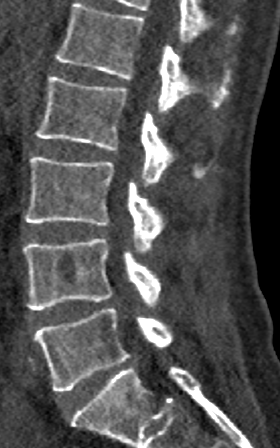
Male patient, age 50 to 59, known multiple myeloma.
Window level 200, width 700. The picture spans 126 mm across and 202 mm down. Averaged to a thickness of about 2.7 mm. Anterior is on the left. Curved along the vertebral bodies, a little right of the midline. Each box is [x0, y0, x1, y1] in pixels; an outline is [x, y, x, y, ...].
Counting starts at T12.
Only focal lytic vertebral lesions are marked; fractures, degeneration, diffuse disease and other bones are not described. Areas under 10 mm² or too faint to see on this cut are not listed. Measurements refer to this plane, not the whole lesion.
Sagittal reconstruction of a spine CT, conventional image; non-contrast, dual-layer spectral CT.
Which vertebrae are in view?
Levels shown: T12 to L5.
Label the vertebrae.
T12: [117, 0, 232, 41]
L1: [55, 4, 230, 112]
L2: [37, 76, 202, 183]
L3: [25, 158, 162, 249]
L4: [23, 239, 160, 309]
L5: [35, 310, 172, 389]
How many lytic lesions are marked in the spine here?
Two osteolytic lesions.
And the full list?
Osteolytic lesion, 13 by 8 mm, at [57, 254, 74, 281]; mean about 40 HU.
Osteolytic lesion, 20 by 8 mm, outline [103, 318, 107, 318, 111, 321, 109, 329, 114, 335, 113, 341, 119, 351, 115, 360, 112, 360, 108, 355, 104, 355, 103, 353, 106, 350, 106, 345, 100, 337, 102, 334]; mean about 50 HU.